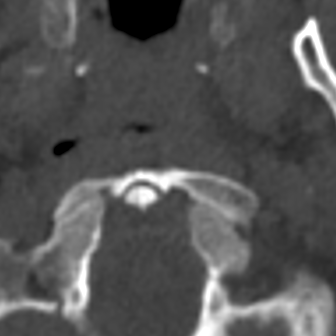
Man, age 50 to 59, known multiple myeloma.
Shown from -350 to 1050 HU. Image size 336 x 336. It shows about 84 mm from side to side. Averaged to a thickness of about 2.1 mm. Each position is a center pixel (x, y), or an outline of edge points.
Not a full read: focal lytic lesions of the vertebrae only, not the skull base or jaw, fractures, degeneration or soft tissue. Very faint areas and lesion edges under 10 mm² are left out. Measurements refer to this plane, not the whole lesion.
Transverse CT image centered on the spine, conventional image; unenhanced low-dose dual-energy scan.
The slice passes through C1.
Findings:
No focal lytic lesion is marked on this image.